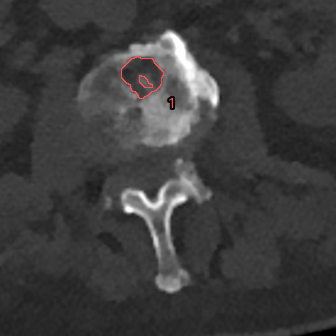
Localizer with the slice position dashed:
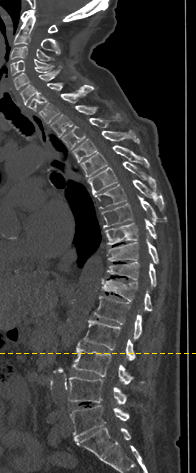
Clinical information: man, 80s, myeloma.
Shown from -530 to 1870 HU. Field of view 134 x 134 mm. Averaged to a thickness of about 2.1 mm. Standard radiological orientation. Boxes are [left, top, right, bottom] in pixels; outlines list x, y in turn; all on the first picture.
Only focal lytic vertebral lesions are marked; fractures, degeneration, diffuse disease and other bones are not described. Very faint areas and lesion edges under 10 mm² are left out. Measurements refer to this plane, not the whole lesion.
First image: spine CT, axial close-up, virtual monoenergetic reconstruction at 40 keV; non-contrast, dual-layer spectral CT.
Levels in the slice: L2 and L3.
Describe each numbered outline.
1. Focal osteolytic lesion, 16 x 14 mm, at [122, 57, 162, 97].